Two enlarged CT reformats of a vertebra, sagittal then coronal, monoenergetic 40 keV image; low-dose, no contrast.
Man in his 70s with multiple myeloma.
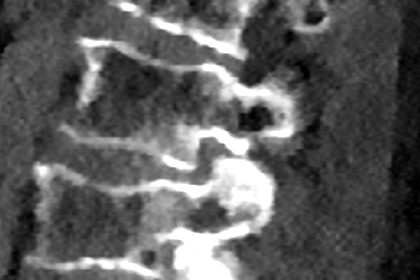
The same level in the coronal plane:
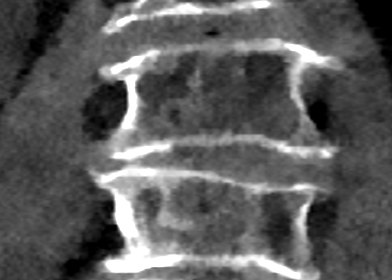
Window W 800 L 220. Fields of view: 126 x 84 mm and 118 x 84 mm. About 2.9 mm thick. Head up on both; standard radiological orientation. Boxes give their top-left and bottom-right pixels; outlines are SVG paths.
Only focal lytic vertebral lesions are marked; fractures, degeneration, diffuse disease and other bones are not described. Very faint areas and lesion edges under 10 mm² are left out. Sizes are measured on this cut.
Region: lumbar spine.
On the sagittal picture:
Partly visible osteolytic lesion, seen as 2 separate areas, outline M188 0H211L215 11H226L228 18L222 25H218L214 20L207 22L197 16H189Z and x1=151 y1=0 x2=175 y2=10. Osteolytic lesion, 37 x 25 mm, outline M114 51L139 67L162 72L172 87L193 71L196 86L208 97L201 122L188 124L184 115L151 117L123 134L89 126L87 108L109 91L102 70Z. Osteolytic lesion, 10 x 6 mm, outline M254 107L264 108L270 115V121L256 130H246L239 125V116Z. 8 x 6 mm osteolytic lesion, outline M136 195L140 197L143 205L140 208V218L135 223L130 219L131 213L125 209V200Z.
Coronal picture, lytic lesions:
Partly visible osteolytic lesion, at x1=180 y1=0 x2=234 y2=3. 50 x 24 mm osteolytic lesion, outline M255 54L283 58L281 97L294 114V131L147 133L148 123L173 120L165 112L147 110L146 98L137 91L147 73L169 76L181 61H188V91L186 99L174 101L176 109L211 112L218 107L210 101L214 94L203 87L215 86L222 78L245 80V62Z. 9 x 6 mm osteolytic lesion, outline M144 189H149L159 198V208L153 217L146 215L144 210L147 204L138 199Z. Osteolytic lesion, 19 x 8 mm, outline M271 193H280L286 202L283 206L289 211V252L285 254L274 255L267 235L263 232L268 217L261 206V198Z.
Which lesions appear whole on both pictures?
The lesion at x1=86 y1=51 x2=208 y2=134 (sagittal) is the one at x1=137 y1=54 x2=297 y2=133 (coronal): 37 mm front to back, 48 mm side to side, 25 mm tall.
The lesion at x1=125 y1=195 x2=143 y2=223 (sagittal) is the one at x1=261 y1=193 x2=289 y2=255 (coronal): 6 mm front to back, 8 mm side to side, 19 mm tall.